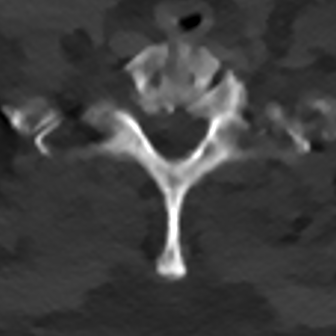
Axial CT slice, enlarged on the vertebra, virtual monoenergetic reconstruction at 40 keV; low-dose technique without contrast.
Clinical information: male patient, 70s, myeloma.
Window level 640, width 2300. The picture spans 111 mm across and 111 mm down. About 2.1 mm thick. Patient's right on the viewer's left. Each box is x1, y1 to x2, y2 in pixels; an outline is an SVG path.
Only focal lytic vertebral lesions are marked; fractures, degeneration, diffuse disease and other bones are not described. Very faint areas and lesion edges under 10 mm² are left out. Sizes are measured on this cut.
Cervical and thoracic spine.
Lesions:
[{"label": "focal lytic lesion", "size": "1.6 x 0.7 cm", "location": "outline M170 43L176 45L178 52L176 73L171 78L163 75L161 83L154 86L151 79L154 73L165 65Z"}]